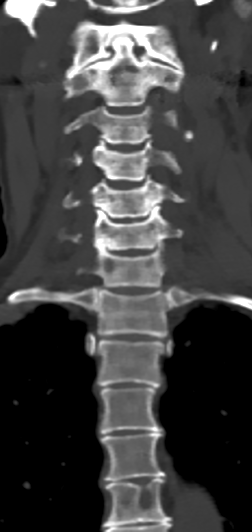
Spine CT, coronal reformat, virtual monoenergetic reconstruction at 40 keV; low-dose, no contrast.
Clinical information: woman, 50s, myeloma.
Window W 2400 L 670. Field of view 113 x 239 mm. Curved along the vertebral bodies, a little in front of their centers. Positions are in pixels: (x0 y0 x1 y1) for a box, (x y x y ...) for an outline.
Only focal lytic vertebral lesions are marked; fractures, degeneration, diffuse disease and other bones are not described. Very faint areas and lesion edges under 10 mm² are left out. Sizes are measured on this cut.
The image shows C1 to T6.
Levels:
C1: (65 22 181 75)
C2: (64 35 183 105)
C3: (65 105 190 144)
C4: (72 141 181 180)
C5: (63 179 184 217)
C6: (68 208 183 249)
C7: (93 244 163 286)
T1: (97 290 166 336)
T2: (97 340 161 386)
T3: (100 388 159 432)
T4: (102 434 163 479)
T5: (105 479 170 525)
T6: (106 523 170 531)
Findings:
Focal osteolytic lesion, 6 x 4 mm, at (105 258 113 270). 10 x 7 mm focal osteolytic lesion, at (139 488 153 508).
Total: two focal osteolytic lesions. Largest: 10 x 7 mm.